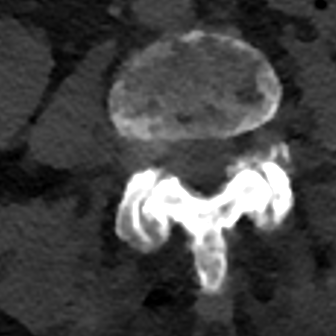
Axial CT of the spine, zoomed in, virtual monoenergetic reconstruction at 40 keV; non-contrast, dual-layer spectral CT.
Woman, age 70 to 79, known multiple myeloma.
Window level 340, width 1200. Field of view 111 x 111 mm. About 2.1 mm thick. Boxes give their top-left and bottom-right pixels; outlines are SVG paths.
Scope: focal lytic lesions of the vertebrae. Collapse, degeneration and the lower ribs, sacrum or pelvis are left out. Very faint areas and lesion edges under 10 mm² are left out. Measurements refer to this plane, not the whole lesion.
The slice lies in the lumbar spine.
The vertebra's cross-section is at x1=110 y1=31 x2=284 y2=290.
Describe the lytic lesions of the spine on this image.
[{"label": "lytic lesion", "size": "12 by 9 mm", "location": "x1=236 y1=70 x2=263 y2=103"}]